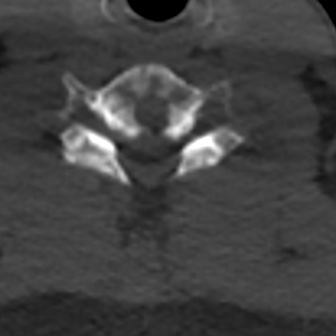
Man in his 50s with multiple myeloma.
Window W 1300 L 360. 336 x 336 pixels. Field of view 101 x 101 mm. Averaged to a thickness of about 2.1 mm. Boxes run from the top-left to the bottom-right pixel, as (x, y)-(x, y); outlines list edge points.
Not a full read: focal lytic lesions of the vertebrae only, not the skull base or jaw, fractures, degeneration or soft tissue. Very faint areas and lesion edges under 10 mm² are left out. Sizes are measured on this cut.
Transverse CT image centered on the spine, conventional reconstruction; unenhanced low-dose dual-energy scan.
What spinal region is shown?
The slice lies in the cervical spine.
The slice cuts parts of C6 and C7.
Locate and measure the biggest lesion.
Focal osteolytic lesion, 21 x 15 mm, outline (151, 78) (159, 79) (156, 89) (158, 97) (168, 97) (176, 87) (185, 92) (184, 99) (173, 99) (166, 104) (165, 125) (157, 132) (141, 125) (135, 119) (133, 104) (118, 92) (118, 85) (124, 84) (141, 97) (146, 93).